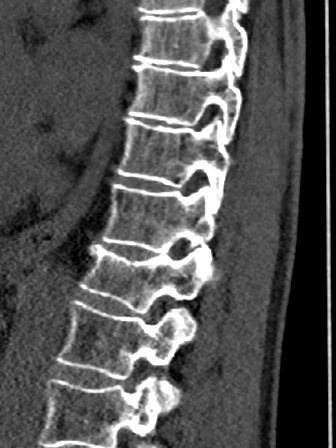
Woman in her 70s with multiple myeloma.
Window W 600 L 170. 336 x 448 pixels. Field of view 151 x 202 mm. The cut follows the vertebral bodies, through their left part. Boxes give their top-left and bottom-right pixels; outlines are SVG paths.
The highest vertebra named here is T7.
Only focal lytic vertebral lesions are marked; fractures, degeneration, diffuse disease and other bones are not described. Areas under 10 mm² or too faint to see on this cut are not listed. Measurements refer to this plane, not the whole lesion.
Sagittal CT reformat of the spine, conventional reconstruction; unenhanced low-dose dual-energy scan.
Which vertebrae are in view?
Vertebrae in view: T7 to L2.
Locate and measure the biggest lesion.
Focal lytic lesion, 17 mm, outline M92 321L96 322L97 339L92 343L91 348L82 356L80 349L82 332L79 329V325Z.
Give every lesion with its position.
- Focal lytic lesion, 6 mm, at x1=151 y1=92 x2=157 y2=105.
- Focal lytic lesion, 10 mm, at x1=179 y1=134 x2=187 y2=155.
- Focal lytic lesion, 15 mm, outline M118 190L125 194H129L133 202L131 208L122 213L123 221L120 222L118 221L119 214L117 197L115 194Z.
- Focal lytic lesion, 17 mm, outline M92 321L96 322L97 339L92 343L91 348L82 356L80 349L82 332L79 329V325Z.
- Focal lytic lesion, 7 mm, at x1=57 y1=413 x2=64 y2=428.